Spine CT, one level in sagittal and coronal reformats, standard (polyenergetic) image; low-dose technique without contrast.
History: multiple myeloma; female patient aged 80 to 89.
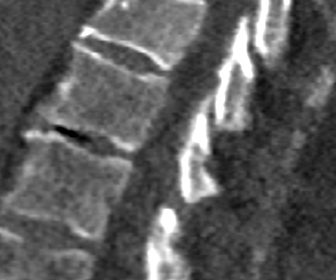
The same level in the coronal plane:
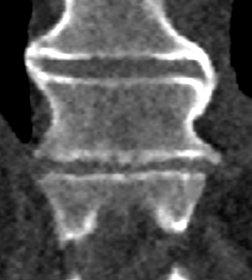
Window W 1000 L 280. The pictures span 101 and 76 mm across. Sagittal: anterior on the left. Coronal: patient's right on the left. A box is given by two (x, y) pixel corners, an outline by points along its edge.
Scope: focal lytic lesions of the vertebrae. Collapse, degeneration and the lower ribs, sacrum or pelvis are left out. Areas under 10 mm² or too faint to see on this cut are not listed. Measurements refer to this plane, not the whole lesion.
Thoracic and lumbar spine.
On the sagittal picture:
No lytic lesion was outlined on this cut.
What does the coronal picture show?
No lytic lesion is recorded on this cut.